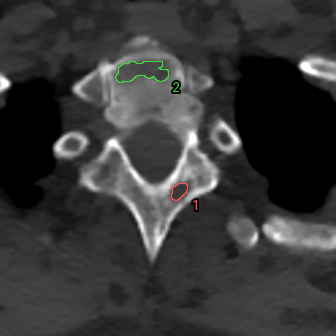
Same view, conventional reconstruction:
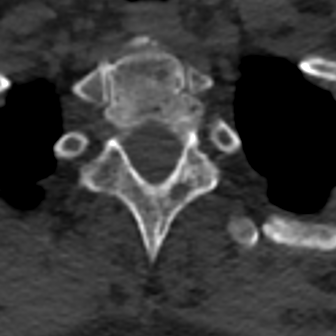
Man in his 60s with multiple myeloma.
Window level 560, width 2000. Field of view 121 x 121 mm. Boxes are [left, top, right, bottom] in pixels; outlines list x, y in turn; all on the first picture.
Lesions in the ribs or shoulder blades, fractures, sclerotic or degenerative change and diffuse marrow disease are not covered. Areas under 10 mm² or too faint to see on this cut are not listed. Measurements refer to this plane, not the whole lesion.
Top picture: transverse CT image centered on the spine, virtual monoenergetic reconstruction at 40 keV; non-contrast, dual-layer spectral CT.
Thoracic spine.
The slice cuts parts of T1, T2 and T3.
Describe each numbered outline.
1. Focal lytic lesion, 7 x 4 mm, at [172, 184, 186, 199].
2. 19 x 7 mm focal lytic lesion, at [116, 62, 167, 81].